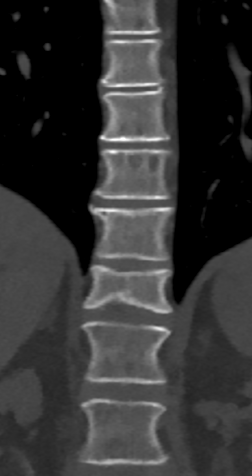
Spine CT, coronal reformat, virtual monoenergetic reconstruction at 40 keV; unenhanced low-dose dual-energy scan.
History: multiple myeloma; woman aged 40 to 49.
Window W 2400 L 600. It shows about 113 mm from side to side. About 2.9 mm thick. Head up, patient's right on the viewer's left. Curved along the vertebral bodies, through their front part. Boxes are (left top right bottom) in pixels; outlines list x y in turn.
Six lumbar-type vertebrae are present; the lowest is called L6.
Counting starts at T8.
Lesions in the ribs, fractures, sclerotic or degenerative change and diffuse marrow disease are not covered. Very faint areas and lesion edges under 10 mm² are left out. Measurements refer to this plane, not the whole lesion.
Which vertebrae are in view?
Vertebrae in view: T8 to L3.
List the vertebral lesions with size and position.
Focal lytic lesion, 6 x 5 mm, at (129 155 139 166).
Focal lytic lesion, 7 x 4 mm, at (149 157 157 172).
Focal lytic lesion, 6 x 4 mm, at (124 362 132 373).